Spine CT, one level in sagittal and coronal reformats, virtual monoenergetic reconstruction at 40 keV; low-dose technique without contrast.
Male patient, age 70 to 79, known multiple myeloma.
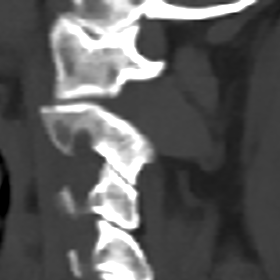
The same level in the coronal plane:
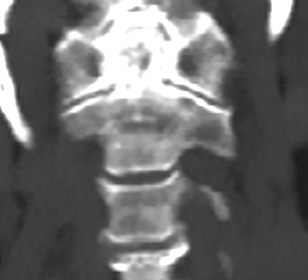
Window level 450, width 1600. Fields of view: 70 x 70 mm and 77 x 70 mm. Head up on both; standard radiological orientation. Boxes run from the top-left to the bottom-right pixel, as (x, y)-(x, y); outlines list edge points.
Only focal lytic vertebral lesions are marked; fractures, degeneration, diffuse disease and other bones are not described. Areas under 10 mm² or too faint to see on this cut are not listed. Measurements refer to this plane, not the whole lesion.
The pictures show the cervical spine.
Centered on C2. Neighbors in view: C1, C3 and C4.
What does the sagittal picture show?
Focal lytic lesion, 6 mm, at (54, 120)-(69, 144).
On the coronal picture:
Focal lytic lesion, 10 mm, at (184, 120)-(221, 143).
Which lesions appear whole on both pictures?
The lesion at (54, 120)-(69, 144) (sagittal) is the one at (184, 120)-(221, 143) (coronal): 4 mm front to back, 9 mm side to side, 6 mm tall.